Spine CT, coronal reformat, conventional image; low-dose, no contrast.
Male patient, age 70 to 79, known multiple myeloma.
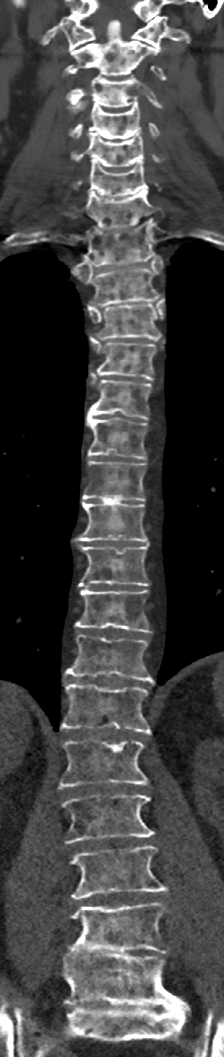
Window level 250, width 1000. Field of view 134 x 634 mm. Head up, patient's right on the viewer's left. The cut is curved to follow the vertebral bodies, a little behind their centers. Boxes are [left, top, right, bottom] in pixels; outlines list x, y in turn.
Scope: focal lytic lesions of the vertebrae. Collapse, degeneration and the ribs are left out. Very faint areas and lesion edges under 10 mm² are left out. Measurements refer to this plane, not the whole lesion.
The image shows C1 to L5.
Recorded lesions:
- Focal lytic lesion, 6 mm, at [81, 54, 90, 63].
- Focal lytic lesion, 6 mm, at [105, 53, 114, 61].
- Focal lytic lesion, 6 mm, at [95, 84, 101, 90].
- Focal lytic lesion, 8 mm, at [127, 88, 139, 94].
- Focal lytic lesion, 9 mm, at [119, 116, 127, 130].
- Focal lytic lesion, 5 mm, at [117, 156, 121, 163].
- Focal lytic lesion, 5 mm, at [103, 217, 110, 224].
- Focal lytic lesion, 12 mm, at [92, 236, 103, 254].
- Focal lytic lesion, 10 mm, seen as 2 separate areas, of which the first was measured, [138, 228, 145, 244] and [120, 234, 130, 239].
- Focal lytic lesion, 5 mm, at [110, 278, 114, 285].
- Focal lytic lesion, 6 mm, at [120, 290, 126, 298].
- Focal lytic lesion, 7 mm, at [114, 353, 124, 359].
- Focal lytic lesion, 5 mm, at [125, 365, 130, 371].
- Focal lytic lesion, 11 mm, at [140, 356, 147, 373].
- Focal lytic lesion, 5 mm, seen as 2 separate areas, of which the first was measured, [110, 401, 117, 406] and [107, 393, 115, 397].
- Focal lytic lesion, 15 mm, at [132, 389, 145, 411].
- Focal lytic lesion, 13 mm, at [97, 423, 109, 443].
- Focal lytic lesion, 10 mm, at [130, 433, 140, 448].
- Focal lytic lesion, 20 mm, at [86, 465, 103, 494].
- Focal lytic lesion, 5 mm, at [118, 471, 123, 478].
- Focal lytic lesion, 16 mm, at [128, 469, 138, 494].
- Focal lytic lesion, 11 mm, at [93, 568, 111, 579].
- Focal lytic lesion, 7 mm, at [92, 600, 101, 610].
- Focal lytic lesion, 16 mm, at [125, 595, 143, 621].
- Focal lytic lesion, 8 mm, seen as 2 separate areas, of which the first was measured, [101, 643, 113, 648] and [91, 643, 96, 649].
- Focal lytic lesion, 12 mm, seen as 3 separate areas, of which the first was measured, [74, 815, 86, 834], [72, 801, 84, 809] and [86, 815, 93, 821].
- Focal lytic lesion, 6 mm, at [148, 882, 158, 886].
- Focal lytic lesion, 9 mm, at [105, 931, 119, 942].